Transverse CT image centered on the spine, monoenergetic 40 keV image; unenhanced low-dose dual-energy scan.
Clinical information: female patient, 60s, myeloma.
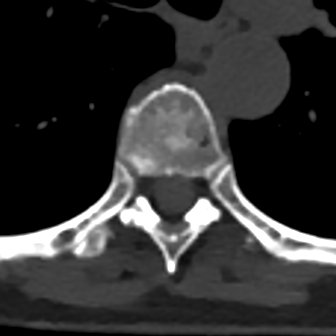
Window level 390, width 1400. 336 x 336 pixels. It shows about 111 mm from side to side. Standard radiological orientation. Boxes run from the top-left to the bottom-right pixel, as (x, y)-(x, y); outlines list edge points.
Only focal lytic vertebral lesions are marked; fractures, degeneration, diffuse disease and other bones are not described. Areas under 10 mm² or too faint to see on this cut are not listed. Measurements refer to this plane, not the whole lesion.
The slice lies in the thoracic spine.
The vertebra's cross-section is at (121, 82)-(224, 270).
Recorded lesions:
No lytic lesion is recorded on this cut.